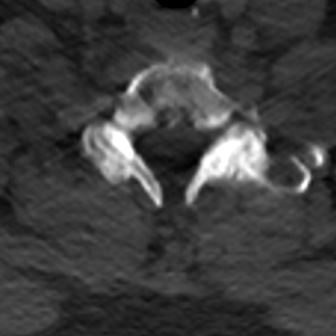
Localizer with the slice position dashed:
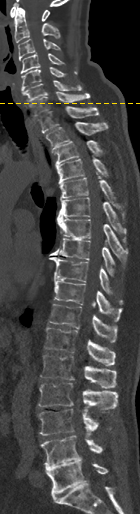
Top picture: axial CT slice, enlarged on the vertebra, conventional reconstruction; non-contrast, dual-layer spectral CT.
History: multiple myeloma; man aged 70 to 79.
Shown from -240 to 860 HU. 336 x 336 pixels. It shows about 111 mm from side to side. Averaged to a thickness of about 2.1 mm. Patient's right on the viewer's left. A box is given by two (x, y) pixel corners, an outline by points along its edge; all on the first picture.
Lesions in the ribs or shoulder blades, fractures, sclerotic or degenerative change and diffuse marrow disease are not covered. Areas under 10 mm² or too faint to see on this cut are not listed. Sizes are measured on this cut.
Levels in the slice: C7 and T1.
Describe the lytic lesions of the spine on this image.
| Label | Size on this cut | Position |
|---|---|---|
| focal lytic lesion | 6 mm | (139, 86)-(152, 103) |
| focal lytic lesion | 6 mm | (157, 113)-(167, 129) |
| focal lytic lesion | 6 mm | (180, 107)-(191, 124) |